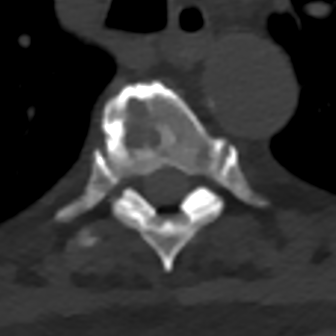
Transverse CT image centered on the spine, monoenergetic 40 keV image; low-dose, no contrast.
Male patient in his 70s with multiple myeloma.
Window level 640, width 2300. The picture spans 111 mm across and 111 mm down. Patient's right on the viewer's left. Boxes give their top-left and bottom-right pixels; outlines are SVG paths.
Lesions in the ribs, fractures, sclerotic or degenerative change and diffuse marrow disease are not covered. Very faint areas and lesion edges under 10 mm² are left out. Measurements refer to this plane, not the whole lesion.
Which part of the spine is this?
The slice lies in the thoracic spine.
Vertebra: x1=102 y1=83 x2=222 y2=268.
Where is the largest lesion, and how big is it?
18 x 11 mm focal osteolytic lesion, at x1=126 y1=98 x2=160 y2=147.
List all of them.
- 18 x 11 mm focal osteolytic lesion, at x1=126 y1=98 x2=160 y2=147.
- 5 x 3 mm focal osteolytic lesion, at x1=197 y1=147 x2=207 y2=161.